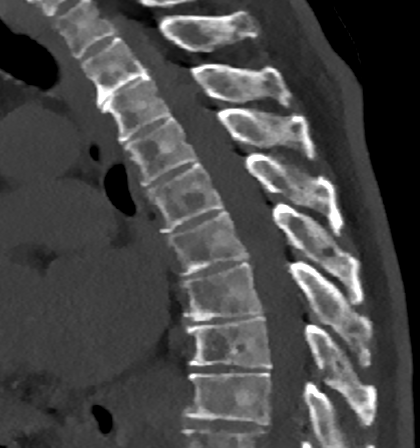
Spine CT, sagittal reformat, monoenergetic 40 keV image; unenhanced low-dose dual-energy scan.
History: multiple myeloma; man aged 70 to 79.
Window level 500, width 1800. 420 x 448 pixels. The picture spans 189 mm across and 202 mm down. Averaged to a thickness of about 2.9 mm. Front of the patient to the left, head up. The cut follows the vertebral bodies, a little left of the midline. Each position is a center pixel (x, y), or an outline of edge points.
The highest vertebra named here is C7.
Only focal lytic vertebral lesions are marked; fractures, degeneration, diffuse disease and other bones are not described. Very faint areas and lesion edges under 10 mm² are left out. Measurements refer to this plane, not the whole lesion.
Vertebrae in view: C7 to T10.
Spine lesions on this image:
Osteolytic lesion, 7 x 4 mm, at center (107, 78). 6 x 3 mm osteolytic lesion, at center (131, 68). 6 x 5 mm osteolytic lesion, at center (131, 119). 10 x 7 mm osteolytic lesion, at center (149, 152). Osteolytic lesion, 9 x 5 mm, at center (174, 209). Osteolytic lesion, 11 x 8 mm, at center (193, 201). Osteolytic lesion, 8 x 5 mm, at center (200, 252). 14 x 10 mm osteolytic lesion, at center (216, 345). Osteolytic lesion, partly visible, at center (200, 440). Partly visible osteolytic lesion, at center (260, 441).
Total: ten osteolytic lesions.